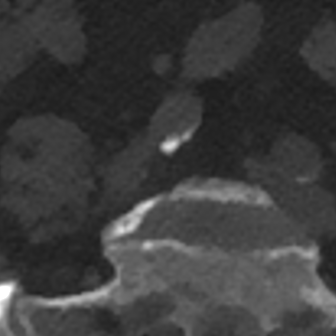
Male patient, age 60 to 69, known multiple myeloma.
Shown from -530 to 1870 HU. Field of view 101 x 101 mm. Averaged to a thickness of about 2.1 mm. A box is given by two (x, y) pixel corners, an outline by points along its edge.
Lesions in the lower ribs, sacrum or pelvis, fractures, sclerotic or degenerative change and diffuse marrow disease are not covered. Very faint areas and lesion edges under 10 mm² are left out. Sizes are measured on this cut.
Axial CT of the spine, zoomed in, 40 keV virtual monoenergetic image; non-contrast, dual-layer spectral CT.
Lumbar spine.
The slice passes through L5.
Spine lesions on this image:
No lytic lesion is recorded on this cut.